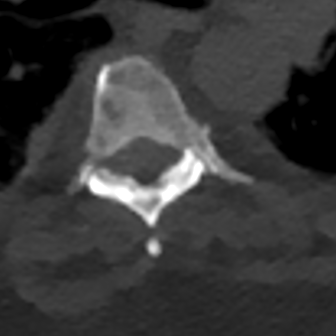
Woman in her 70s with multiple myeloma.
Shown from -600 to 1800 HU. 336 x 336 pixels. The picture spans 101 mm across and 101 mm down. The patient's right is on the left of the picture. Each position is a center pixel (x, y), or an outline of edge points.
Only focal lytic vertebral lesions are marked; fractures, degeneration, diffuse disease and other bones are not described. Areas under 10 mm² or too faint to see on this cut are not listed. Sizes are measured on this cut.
Transverse CT image centered on the spine, monoenergetic 40 keV image; unenhanced low-dose dual-energy scan.
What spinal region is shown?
Thoracic spine.
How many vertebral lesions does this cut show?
Two lytic lesions.
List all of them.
- 6 x 3 mm lytic lesion, at center (110, 110).
- 4 x 3 mm lytic lesion, at center (116, 77).